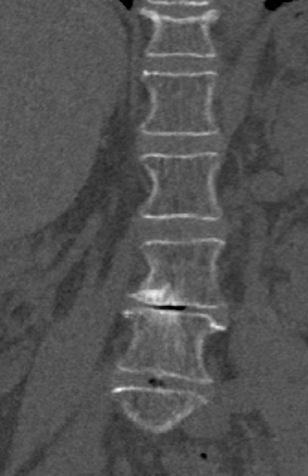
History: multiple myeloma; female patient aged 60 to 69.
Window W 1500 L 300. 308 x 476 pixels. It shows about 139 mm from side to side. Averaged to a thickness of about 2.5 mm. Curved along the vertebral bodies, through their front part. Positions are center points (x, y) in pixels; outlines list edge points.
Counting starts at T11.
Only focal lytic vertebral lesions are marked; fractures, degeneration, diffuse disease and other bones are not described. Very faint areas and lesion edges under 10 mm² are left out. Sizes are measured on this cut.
Coronal reconstruction of a spine CT, conventional reconstruction; low-dose, no contrast.
Vertebrae in view: T11 to L5.
Lesions:
Focal lytic lesion, 8 x 4 mm, at center (165, 180). Focal lytic lesion, 7 x 4 mm, at center (172, 258).
Total: two focal lytic lesions.